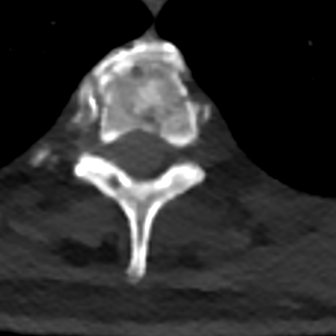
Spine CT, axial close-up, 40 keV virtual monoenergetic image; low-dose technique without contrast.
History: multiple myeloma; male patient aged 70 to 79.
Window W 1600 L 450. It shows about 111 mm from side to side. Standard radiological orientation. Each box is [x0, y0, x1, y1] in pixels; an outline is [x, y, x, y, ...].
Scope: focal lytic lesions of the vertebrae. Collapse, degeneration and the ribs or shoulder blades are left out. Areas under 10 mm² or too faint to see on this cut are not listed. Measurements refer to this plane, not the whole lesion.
The slice lies in the thoracic spine.
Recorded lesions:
[{"label": "focal lytic lesion", "size": "4 x 3 mm", "location": "[131, 67, 142, 77]"}]